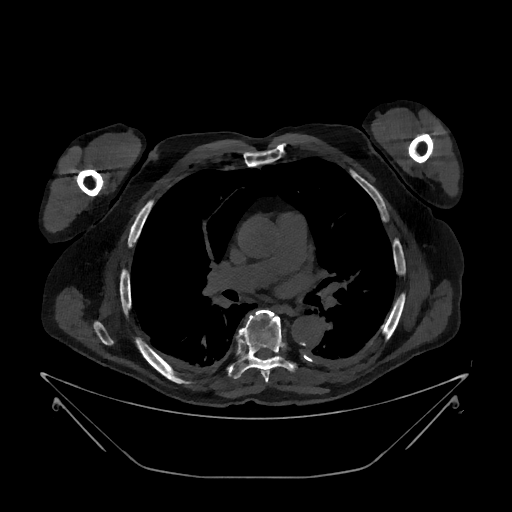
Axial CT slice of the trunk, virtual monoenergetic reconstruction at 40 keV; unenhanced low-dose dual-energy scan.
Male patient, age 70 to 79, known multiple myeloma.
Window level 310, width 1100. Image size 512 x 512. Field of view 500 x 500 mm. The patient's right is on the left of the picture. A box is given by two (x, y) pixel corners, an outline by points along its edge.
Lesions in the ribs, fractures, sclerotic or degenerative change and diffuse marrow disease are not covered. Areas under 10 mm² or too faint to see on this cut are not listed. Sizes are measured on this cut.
Thoracic spine.
The slice cuts parts of T6 and T7.
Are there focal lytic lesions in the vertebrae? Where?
No focal lytic lesion is marked on this image.